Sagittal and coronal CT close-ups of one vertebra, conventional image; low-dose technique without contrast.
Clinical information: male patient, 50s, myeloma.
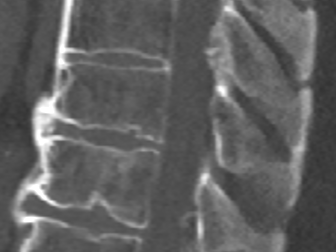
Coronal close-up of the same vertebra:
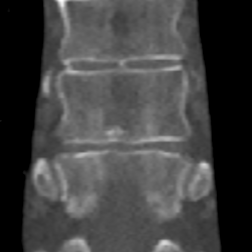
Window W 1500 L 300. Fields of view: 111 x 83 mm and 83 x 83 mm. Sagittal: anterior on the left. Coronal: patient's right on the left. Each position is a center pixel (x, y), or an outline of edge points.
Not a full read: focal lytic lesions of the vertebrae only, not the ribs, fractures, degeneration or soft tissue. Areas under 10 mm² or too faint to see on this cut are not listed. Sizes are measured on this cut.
Thoracic spine.
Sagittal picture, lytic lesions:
- Partly shown focal lytic lesion, at center (85, 23).
- 7 x 3 mm focal lytic lesion, at center (165, 25).
- 9 x 5 mm focal lytic lesion, at center (151, 97).
- 8 x 4 mm focal lytic lesion, at center (70, 153).
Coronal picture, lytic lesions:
8 x 6 mm focal lytic lesion, at center (119, 22).
11 x 7 mm focal lytic lesion, at center (124, 94).
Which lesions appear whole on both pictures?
The lesion at center (165, 25) (sagittal) is the one at center (119, 22) (coronal): 3 mm front to back, 6 mm side to side, 8 mm tall.
Sagittal center (151, 97) matches coronal center (124, 94); AP 6 mm, transverse 9 mm, craniocaudal 9 mm.